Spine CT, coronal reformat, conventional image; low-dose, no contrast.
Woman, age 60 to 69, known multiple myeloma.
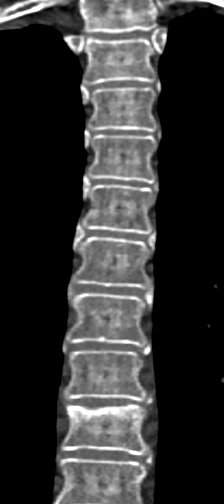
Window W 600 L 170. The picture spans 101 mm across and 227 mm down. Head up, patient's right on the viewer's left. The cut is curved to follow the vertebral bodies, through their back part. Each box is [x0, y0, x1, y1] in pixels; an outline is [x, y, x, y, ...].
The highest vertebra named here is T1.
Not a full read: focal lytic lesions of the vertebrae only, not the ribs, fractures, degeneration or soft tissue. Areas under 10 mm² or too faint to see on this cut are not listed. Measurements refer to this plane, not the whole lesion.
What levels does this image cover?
Vertebrae in view: T1 to T10.
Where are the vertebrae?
T1: [80, 0, 157, 32]; T2: [84, 38, 155, 83]; T3: [89, 88, 155, 130]; T4: [89, 134, 155, 182]; T5: [84, 185, 153, 233]; T6: [75, 236, 148, 287]; T7: [67, 293, 144, 344]; T8: [65, 351, 144, 400]; T9: [63, 405, 146, 454]; T10: [54, 459, 144, 503]
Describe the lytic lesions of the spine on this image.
- Partly shown focal lytic lesion, at [93, 0, 108, 13].
- Partly shown focal lytic lesion, at [133, 0, 149, 7].